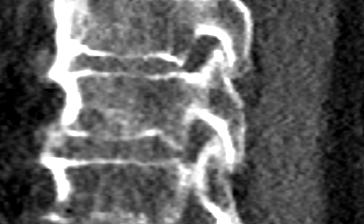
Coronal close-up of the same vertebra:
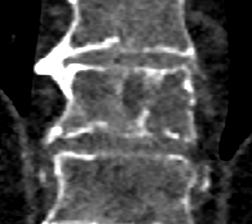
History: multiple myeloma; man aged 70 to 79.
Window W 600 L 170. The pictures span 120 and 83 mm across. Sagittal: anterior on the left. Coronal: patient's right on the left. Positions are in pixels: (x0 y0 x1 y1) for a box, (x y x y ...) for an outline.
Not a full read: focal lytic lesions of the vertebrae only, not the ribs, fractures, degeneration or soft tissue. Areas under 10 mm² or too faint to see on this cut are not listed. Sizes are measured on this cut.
Spine CT, one level in sagittal and coronal reformats, conventional image; low-dose, no contrast.
The pictures show the thoracic spine.
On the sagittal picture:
[{"label": "focal lytic lesion", "size": "partly visible", "location": "seen as 2 separate areas, (150 0 170 24) and (174 29 190 52)"},
{"label": "focal lytic lesion", "size": "0.8 x 0.7 cm", "location": "(82 109 104 131)"},
{"label": "focal lytic lesion", "size": "1.2 x 0.9 cm", "location": "(138 81 173 109)"}]
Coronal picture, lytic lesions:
[{"label": "focal lytic lesion", "size": "1.3 x 1.1 cm", "location": "(72 71 110 103)"},
{"label": "focal lytic lesion", "size": "2.6 x 2.1 cm", "location": "outline (178 72 184 75 181 87 187 93 187 130 179 135 166 128 154 134 146 128 149 110 144 105 140 106 136 115 129 115 123 104 123 84 131 77 139 77 143 88 152 92 167 75)"},
{"label": "focal lytic lesion", "size": "0.7 x 0.5 cm", "location": "(71 162 85 182)"}]
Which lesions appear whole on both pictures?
The lesion at (138 81 173 109) (sagittal) is the one at (72 71 110 103) (coronal): 12 mm front to back, 13 mm side to side, 11 mm tall.